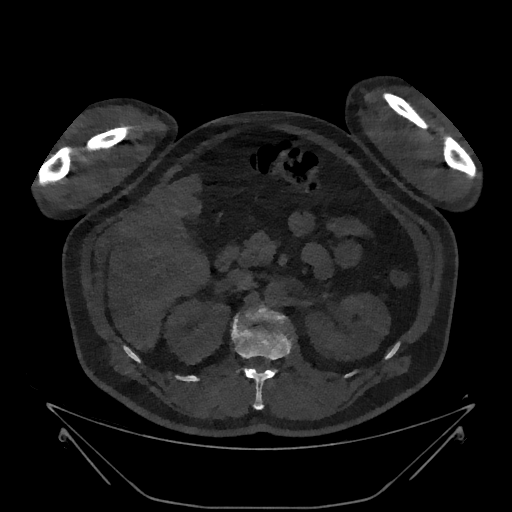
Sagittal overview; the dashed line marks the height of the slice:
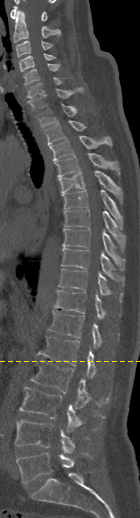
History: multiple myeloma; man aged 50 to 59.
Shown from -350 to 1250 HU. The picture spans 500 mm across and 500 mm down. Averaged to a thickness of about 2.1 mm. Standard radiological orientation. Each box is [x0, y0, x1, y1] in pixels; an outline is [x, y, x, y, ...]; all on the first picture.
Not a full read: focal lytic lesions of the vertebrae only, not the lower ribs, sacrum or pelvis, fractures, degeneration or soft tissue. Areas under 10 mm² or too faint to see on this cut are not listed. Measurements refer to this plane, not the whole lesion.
Top picture: CT, axial slice, full field of view, 40 keV virtual monoenergetic image; unenhanced low-dose dual-energy scan.
The slice cuts parts of L1 and L2.
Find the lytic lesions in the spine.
No lytic lesion is recorded on this cut.